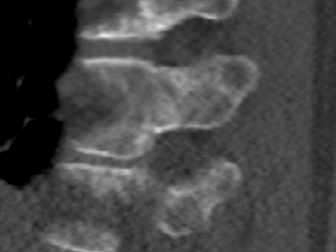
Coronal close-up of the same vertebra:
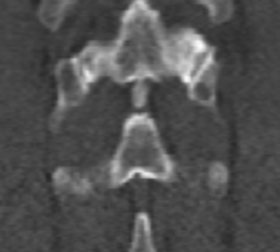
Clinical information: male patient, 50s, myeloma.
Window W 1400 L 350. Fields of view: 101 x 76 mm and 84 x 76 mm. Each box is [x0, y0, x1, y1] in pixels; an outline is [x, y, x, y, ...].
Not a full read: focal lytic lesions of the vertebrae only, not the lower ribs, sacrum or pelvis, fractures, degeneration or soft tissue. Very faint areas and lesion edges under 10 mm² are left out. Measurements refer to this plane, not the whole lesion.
Spine CT, one level in sagittal and coronal reformats, conventional image; non-contrast, dual-layer spectral CT.
Thoracic and lumbar spine.
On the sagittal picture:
- 0.8 x 0.7 cm focal osteolytic lesion, at [223, 61, 246, 86].
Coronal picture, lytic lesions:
- 0.7 x 0.3 cm focal osteolytic lesion, at [61, 65, 72, 89].
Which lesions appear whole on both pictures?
The lesion at [223, 61, 246, 86] (sagittal) is the one at [61, 65, 72, 89] (coronal): 7 mm front to back, 3 mm side to side, 8 mm tall.